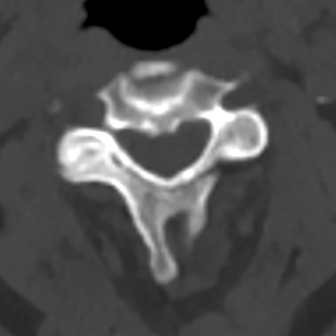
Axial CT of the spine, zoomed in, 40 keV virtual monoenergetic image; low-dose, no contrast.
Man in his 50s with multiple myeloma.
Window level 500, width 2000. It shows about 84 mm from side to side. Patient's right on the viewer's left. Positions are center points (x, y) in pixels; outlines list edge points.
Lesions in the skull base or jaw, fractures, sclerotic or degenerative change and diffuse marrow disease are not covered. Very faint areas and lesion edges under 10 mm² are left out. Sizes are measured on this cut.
Cervical spine.
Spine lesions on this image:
No lytic lesion was outlined on this cut.